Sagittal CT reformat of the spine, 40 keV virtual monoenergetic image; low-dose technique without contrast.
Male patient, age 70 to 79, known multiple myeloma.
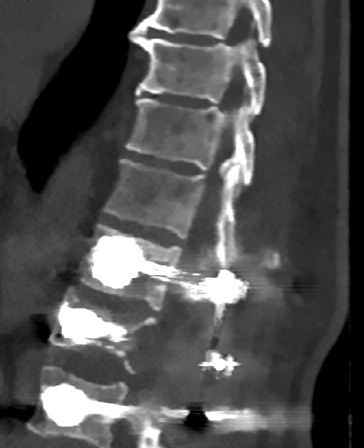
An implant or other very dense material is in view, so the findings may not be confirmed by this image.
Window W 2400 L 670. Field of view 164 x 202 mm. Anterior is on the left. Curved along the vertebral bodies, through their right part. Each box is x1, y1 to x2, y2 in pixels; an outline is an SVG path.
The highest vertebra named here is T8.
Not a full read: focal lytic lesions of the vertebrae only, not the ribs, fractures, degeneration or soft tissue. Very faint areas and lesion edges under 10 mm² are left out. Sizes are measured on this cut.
The image shows T8 to L2.
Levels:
T8: x1=134 y1=0 x2=272 y2=46; T9: x1=130 y1=32 x2=265 y2=113; T10: x1=126 y1=99 x2=254 y2=186; T11: x1=104 y1=159 x2=278 y2=266; T12: x1=83 y1=226 x2=209 y2=309; L1: x1=49 y1=299 x2=155 y2=371; L2: x1=28 y1=367 x2=172 y2=447
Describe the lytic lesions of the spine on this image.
[{"label": "lytic lesion", "size": "5 mm", "location": "x1=171 y1=16 x2=178 y2=26"},
{"label": "lytic lesion", "size": "4 mm", "location": "x1=206 y1=113 x2=213 y2=122"}]